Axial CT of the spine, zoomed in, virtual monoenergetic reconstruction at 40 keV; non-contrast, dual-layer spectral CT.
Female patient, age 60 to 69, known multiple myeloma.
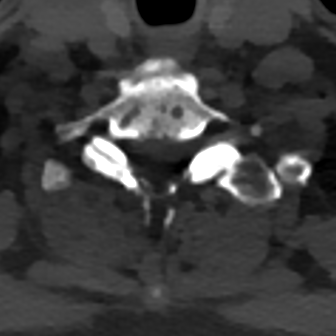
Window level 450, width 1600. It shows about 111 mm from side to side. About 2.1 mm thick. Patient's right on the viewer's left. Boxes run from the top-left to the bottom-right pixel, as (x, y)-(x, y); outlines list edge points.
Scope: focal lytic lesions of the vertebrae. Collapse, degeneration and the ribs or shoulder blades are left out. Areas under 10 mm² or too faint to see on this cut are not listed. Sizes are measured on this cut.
Cervical and thoracic spine.
Levels in the slice: C7 and T1.
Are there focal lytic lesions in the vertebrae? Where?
Focal lytic lesion, 8 mm, at (121, 106)-(139, 125). 4 mm focal lytic lesion, at (172, 108)-(183, 118).
Total: two focal lytic lesions. Largest: 8 mm.